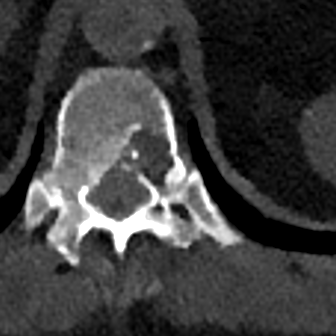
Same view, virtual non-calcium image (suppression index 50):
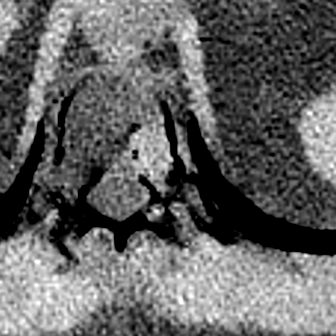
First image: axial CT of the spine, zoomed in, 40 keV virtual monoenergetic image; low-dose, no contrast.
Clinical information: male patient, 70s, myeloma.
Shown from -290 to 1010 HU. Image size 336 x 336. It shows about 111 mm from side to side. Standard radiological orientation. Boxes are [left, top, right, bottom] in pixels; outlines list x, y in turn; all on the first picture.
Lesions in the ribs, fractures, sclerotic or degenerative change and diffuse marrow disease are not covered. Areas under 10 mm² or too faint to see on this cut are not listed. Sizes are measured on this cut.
Region: thoracic spine.
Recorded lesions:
| Label | Size on this cut | Position |
|---|---|---|
| osteolytic lesion | 20 mm | [132, 130, 173, 185] |